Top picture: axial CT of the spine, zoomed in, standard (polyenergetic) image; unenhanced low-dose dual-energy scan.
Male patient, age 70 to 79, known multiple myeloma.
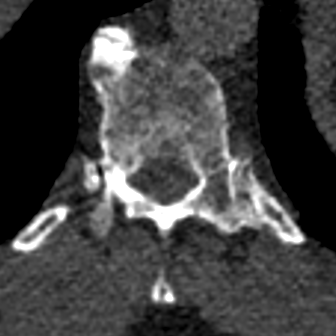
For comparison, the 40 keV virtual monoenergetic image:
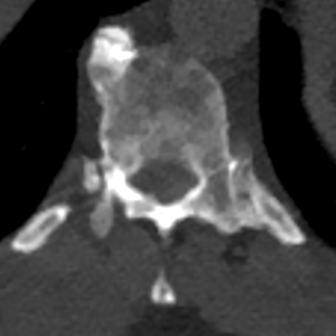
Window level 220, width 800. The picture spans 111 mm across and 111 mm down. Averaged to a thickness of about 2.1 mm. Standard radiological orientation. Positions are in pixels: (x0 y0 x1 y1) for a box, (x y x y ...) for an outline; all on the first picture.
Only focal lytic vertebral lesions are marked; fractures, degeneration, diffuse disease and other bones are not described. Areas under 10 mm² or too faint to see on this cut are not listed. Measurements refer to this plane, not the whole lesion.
Thoracic spine.
Levels in the slice: T10 and T11.
The vertebra's cross-section is at (87 28 249 231).
Spine lesions on this image:
Osteolytic lesion, 5 by 4 mm, at (134 58 148 71). Osteolytic lesion, 7 by 5 mm, at (170 49 189 63). 10 by 6 mm osteolytic lesion, at (208 173 225 202).
In all, three osteolytic lesions on this image. The largest measures 10 by 6 mm.